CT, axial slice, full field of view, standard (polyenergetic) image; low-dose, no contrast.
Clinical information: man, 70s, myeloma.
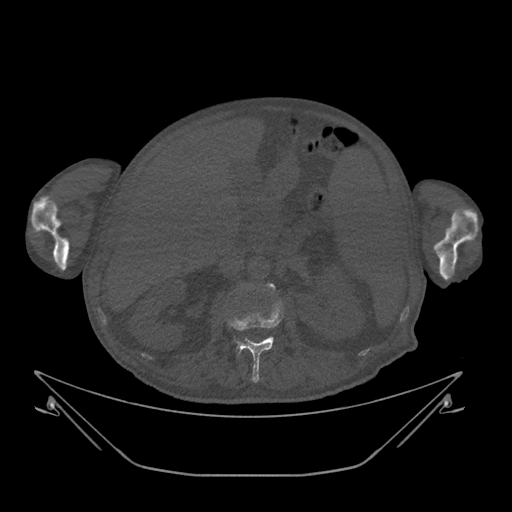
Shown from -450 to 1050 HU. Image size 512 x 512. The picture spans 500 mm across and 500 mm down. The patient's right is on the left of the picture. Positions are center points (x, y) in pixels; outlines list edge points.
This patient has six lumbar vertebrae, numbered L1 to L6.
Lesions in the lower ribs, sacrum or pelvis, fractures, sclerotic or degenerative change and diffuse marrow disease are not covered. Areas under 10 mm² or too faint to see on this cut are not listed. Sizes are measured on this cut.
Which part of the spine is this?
Region: lumbar spine.
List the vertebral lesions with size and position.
No focal lytic lesion is marked on this image.